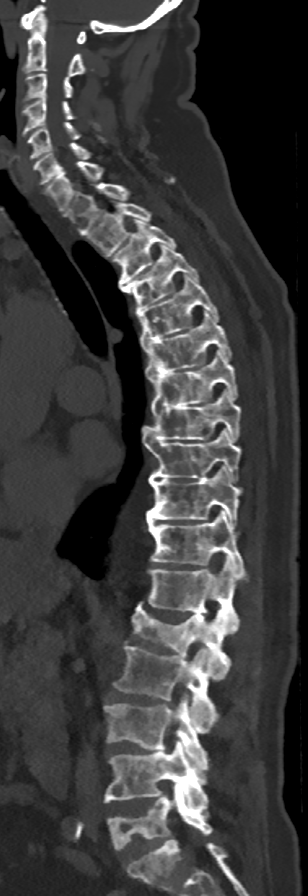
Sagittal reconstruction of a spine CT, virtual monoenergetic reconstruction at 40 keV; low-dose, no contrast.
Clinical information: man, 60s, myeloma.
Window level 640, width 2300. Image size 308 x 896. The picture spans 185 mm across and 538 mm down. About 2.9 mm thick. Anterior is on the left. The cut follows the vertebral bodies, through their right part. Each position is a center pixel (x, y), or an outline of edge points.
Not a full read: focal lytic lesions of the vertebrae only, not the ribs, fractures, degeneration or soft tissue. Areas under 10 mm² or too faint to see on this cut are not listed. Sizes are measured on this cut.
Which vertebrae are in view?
The image shows C1 to L5.
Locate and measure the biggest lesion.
Osteolytic lesion, 2.6 x 1.8 cm, outline (124, 767) (126, 767) (126, 771) (128, 773) (131, 770) (136, 770) (138, 773) (144, 770) (150, 774) (152, 777) (144, 781) (149, 785) (149, 792) (132, 793) (130, 788) (125, 783) (123, 783) (121, 785) (120, 796) (115, 795) (113, 793) (113, 788) (121, 781).
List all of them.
- Osteolytic lesion, 0.7 x 0.3 cm, at center (35, 49).
- Osteolytic lesion, 0.6 x 0.3 cm, at center (35, 79).
- Osteolytic lesion, 0.5 x 0.4 cm, at center (42, 135).
- Osteolytic lesion, 0.5 x 0.5 cm, at center (44, 166).
- Osteolytic lesion, 0.9 x 0.7 cm, at center (81, 222).
- Osteolytic lesion, 0.6 x 0.3 cm, at center (107, 244).
- Osteolytic lesion, 1.3 x 0.4 cm, at center (134, 265).
- Osteolytic lesion, 1.3 x 0.6 cm, at center (144, 293).
- Osteolytic lesion, 1.5 x 0.8 cm, at center (154, 320).
- Osteolytic lesion, 0.8 x 0.4 cm, at center (174, 319).
- Osteolytic lesion, 1.5 x 0.6 cm, at center (165, 357).
- Osteolytic lesion, 1.2 x 0.8 cm, at center (170, 392).
- Osteolytic lesion, 1.8 x 1.5 cm, seen as 2 separate areas, of which the first was measured, center (174, 424) and center (194, 414).
- Osteolytic lesion, 0.6 x 0.4 cm, at center (205, 430).
- Osteolytic lesion, 1.6 x 1.0 cm, at center (170, 454).
- Osteolytic lesion, 1.0 x 0.7 cm, at center (177, 535).
- Osteolytic lesion, 0.9 x 0.6 cm, at center (221, 539).
- Osteolytic lesion, 1.4 x 0.8 cm, at center (136, 716).
- Osteolytic lesion, 2.6 x 1.8 cm, outline (124, 767) (126, 767) (126, 771) (128, 773) (131, 770) (136, 770) (138, 773) (144, 770) (150, 774) (152, 777) (144, 781) (149, 785) (149, 792) (132, 793) (130, 788) (125, 783) (123, 783) (121, 785) (120, 796) (115, 795) (113, 793) (113, 788) (121, 781).
- Osteolytic lesion, 0.8 x 0.5 cm, at center (125, 827).